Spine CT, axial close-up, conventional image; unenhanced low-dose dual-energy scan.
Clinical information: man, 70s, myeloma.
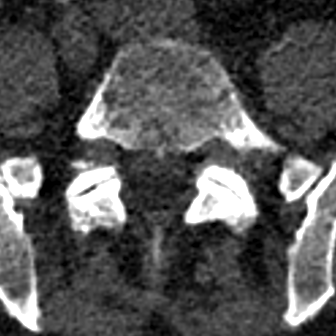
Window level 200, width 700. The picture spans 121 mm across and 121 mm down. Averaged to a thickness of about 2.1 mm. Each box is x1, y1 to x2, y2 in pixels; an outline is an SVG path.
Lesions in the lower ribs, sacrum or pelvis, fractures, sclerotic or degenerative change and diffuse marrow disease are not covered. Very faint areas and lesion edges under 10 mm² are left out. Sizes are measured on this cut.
Lumbar spine.
Vertebra: x1=69 y1=38 x2=279 y2=257.
Findings:
No lytic lesion was outlined on this cut.